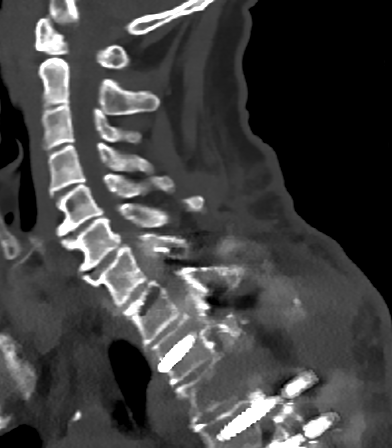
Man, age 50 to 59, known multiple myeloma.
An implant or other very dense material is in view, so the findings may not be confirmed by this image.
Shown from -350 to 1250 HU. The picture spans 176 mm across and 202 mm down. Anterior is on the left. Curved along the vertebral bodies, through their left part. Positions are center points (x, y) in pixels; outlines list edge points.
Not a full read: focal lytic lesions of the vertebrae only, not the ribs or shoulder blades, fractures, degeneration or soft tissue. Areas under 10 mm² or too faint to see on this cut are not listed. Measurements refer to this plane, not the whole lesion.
Sagittal reconstruction of a spine CT, virtual monoenergetic reconstruction at 40 keV; non-contrast, dual-layer spectral CT.
The image shows C1 to T5.
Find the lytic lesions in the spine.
5 mm focal osteolytic lesion, at center (70, 205).
In all, one focal osteolytic lesion on this image.